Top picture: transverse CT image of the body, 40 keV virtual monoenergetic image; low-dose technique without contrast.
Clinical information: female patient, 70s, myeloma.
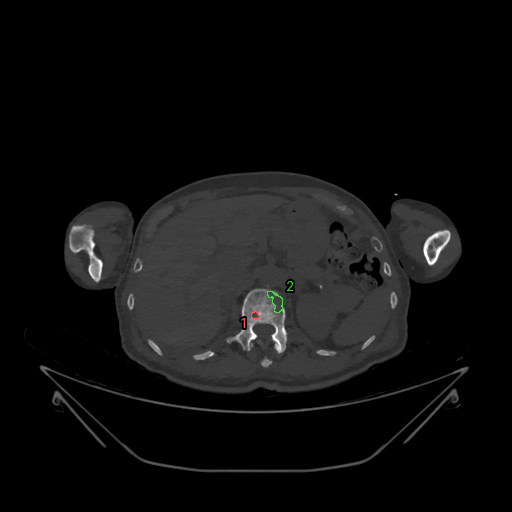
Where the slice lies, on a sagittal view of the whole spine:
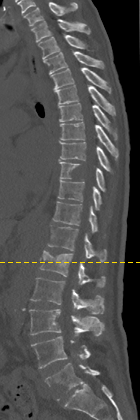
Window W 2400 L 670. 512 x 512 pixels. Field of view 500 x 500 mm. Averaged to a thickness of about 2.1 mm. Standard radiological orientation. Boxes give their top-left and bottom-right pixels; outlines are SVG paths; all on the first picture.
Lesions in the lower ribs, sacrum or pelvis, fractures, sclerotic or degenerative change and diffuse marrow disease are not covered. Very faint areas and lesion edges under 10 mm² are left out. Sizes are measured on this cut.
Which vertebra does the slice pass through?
Levels in the slice: T12 and L1.
L1 lies at x1=227 y1=289 x2=286 y2=352.
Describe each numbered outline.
1. Osteolytic lesion, 0.7 x 0.6 cm, at x1=252 y1=312 x2=258 y2=317.
2. Osteolytic lesion, 2.2 x 1.1 cm, at x1=268 y1=292 x2=281 y2=311.